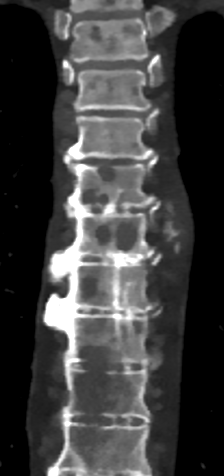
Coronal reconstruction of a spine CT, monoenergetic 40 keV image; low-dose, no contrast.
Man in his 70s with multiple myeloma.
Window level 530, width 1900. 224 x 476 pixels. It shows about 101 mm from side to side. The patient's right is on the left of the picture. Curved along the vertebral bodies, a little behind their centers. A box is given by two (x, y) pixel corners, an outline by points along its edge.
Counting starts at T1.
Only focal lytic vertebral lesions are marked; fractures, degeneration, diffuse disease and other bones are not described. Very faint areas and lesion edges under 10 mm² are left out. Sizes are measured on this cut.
The image shows T1 to T10.
Spine lesions on this image:
[{"label": "osteolytic lesion", "size": "0.7 x 0.4 cm", "location": "(91, 26)-(99, 40)"},
{"label": "osteolytic lesion", "size": "1.2 x 0.7 cm", "location": "seen as 2 separate areas, of which the first was measured, outline (86, 189) (96, 189) (95, 194) (97, 196) (105, 194) (108, 201) (104, 204) (99, 202) (83, 203) (83, 191) and (98, 166)-(114, 181)"},
{"label": "osteolytic lesion", "size": "1.3 x 1.0 cm", "location": "seen as 2 separate areas, of which the first was measured, outline (121, 222) (131, 222) (135, 225) (136, 233) (138, 235) (134, 244) (127, 250) (117, 247) (115, 231) and (96, 225)-(110, 244)"},
{"label": "osteolytic lesion", "size": "1.2 x 1.0 cm", "location": "outline (87, 276) (92, 276) (97, 279) (97, 289) (103, 292) (103, 294) (97, 294) (88, 299) (83, 298) (80, 286) (82, 279)"},
{"label": "osteolytic lesion", "size": "1.4 x 0.8 cm", "location": "outline (87, 345) (105, 346) (108, 349) (105, 361) (89, 362) (80, 357) (78, 355) (80, 349)"},
{"label": "osteolytic lesion", "size": "0.6 x 0.4 cm", "location": "(133, 321)-(141, 333)"},
{"label": "osteolytic lesion", "size": "2.7 x 2.0 cm", "location": "outline (90, 370) (102, 370) (113, 379) (120, 376) (122, 380) (129, 382) (129, 392) (118, 390) (113, 395) (109, 395) (109, 399) (116, 399) (114, 407) (112, 409) (109, 407) (98, 414) (76, 409) (74, 379) (77, 374)"},
{"label": "osteolytic lesion", "size": "1.5 x 1.2 cm", "location": "seen as 2 separate areas, of which the first was measured, outline (86, 427) (93, 428) (99, 438) (104, 435) (106, 438) (96, 451) (90, 450) (89, 446) (84, 446) (84, 451) (81, 453) (73, 439) (78, 433) (79, 436) (82, 436) (84, 434) (83, 428) and (83, 456)-(98, 466)"}]